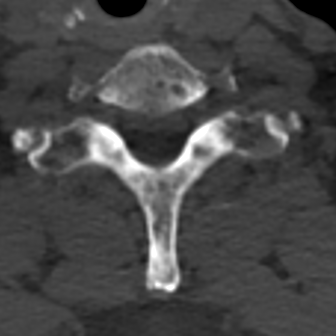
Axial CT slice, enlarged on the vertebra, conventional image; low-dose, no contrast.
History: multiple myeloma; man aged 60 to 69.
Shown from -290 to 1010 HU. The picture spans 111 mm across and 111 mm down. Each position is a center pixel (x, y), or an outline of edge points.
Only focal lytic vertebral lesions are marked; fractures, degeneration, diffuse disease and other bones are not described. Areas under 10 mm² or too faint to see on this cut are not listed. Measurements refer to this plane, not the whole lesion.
Region: cervical and thoracic spine.
The slice cuts parts of C7 and T1.
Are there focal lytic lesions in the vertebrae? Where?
No lytic lesion is recorded on this cut.